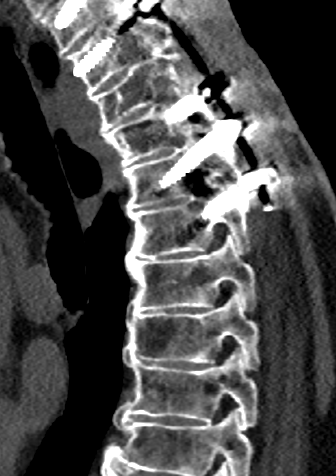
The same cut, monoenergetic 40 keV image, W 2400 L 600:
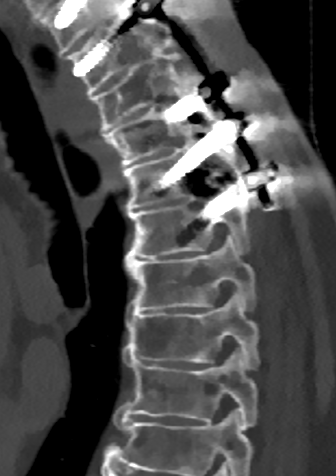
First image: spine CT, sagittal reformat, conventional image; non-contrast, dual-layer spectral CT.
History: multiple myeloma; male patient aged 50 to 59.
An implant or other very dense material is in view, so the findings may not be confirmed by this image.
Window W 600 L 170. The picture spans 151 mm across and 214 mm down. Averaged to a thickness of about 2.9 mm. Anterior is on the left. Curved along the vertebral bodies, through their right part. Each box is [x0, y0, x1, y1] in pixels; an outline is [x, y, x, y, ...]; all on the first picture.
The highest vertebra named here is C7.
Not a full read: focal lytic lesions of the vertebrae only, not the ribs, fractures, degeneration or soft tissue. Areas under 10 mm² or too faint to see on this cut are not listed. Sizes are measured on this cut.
The image shows C7 to T11.
Findings:
- Focal lytic lesion, 9 x 5 mm, at [61, 28, 73, 46].
- Focal lytic lesion, 14 x 7 mm, at [146, 265, 162, 296].
- Focal lytic lesion, 19 x 9 mm, outline [200, 264, 208, 267, 208, 270, 213, 273, 214, 278, 211, 281, 207, 281, 195, 287, 187, 284, 180, 290, 181, 293, 177, 293, 178, 290, 174, 289, 176, 286, 174, 278, 178, 275, 181, 277, 188, 276, 194, 268, 198, 267].
- Focal lytic lesion, 18 x 15 mm, at [137, 320, 173, 354].
- Focal lytic lesion, 16 x 4 mm, at [207, 316, 238, 335].
- Focal lytic lesion, 12 x 7 mm, at [142, 376, 164, 391].
- Focal lytic lesion, 7 x 5 mm, at [205, 382, 216, 394].
- Focal lytic lesion, 9 x 5 mm, at [135, 428, 147, 446].
- Focal lytic lesion, 17 x 13 mm, at [162, 430, 191, 465].